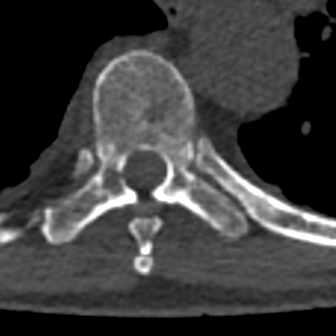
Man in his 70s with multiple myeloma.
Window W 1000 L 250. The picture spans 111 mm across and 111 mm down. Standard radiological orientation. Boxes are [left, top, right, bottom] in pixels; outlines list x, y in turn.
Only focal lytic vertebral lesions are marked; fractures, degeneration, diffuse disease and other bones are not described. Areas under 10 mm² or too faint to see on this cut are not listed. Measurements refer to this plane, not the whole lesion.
Axial CT of the spine, zoomed in, standard (polyenergetic) image; non-contrast, dual-layer spectral CT.
Region: thoracic spine.
The slice cuts parts of T7 and T8.
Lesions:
8 by 5 mm focal osteolytic lesion, at [147, 103, 166, 123].